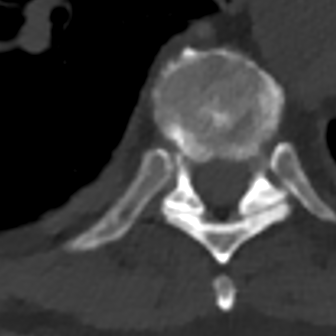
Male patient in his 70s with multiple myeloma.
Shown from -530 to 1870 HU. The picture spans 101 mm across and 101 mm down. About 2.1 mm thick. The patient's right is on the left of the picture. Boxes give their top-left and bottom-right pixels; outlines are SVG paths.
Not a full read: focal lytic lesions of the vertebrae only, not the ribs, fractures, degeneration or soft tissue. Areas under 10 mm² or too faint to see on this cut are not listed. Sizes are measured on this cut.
Axial CT of the spine, zoomed in, 40 keV virtual monoenergetic image; low-dose technique without contrast.
Thoracic spine.
Vertebra: x1=151 y1=48 x2=283 y2=215.
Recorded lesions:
No lytic lesion was outlined on this cut.